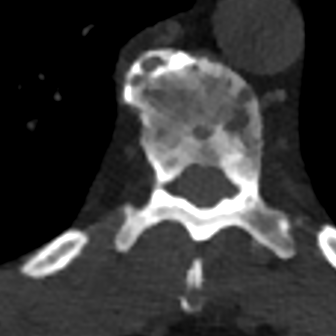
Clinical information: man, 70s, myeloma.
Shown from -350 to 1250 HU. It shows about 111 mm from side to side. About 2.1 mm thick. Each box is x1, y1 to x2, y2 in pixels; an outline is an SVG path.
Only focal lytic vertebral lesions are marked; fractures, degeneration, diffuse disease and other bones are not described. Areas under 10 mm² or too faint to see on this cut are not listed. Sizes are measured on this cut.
Axial CT slice, enlarged on the vertebra, 40 keV virtual monoenergetic image; low-dose, no contrast.
Region: thoracic spine.
Vertebra: x1=116 y1=51 x2=292 y2=257.
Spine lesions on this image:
[{"label": "focal lytic lesion", "size": "7 x 4 mm", "location": "x1=143 y1=57 x2=162 y2=70"},
{"label": "focal lytic lesion", "size": "6 x 4 mm", "location": "x1=193 y1=125 x2=209 y2=139"},
{"label": "focal lytic lesion", "size": "9 x 6 mm", "location": "seen as 2 separate areas, of which the first was measured, outline M236 107H241L248 114V123L240 133L232 132L225 127L226 123L234 117Z and x1=237 y1=89 x2=251 y2=103"}]